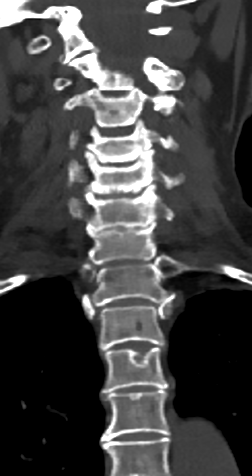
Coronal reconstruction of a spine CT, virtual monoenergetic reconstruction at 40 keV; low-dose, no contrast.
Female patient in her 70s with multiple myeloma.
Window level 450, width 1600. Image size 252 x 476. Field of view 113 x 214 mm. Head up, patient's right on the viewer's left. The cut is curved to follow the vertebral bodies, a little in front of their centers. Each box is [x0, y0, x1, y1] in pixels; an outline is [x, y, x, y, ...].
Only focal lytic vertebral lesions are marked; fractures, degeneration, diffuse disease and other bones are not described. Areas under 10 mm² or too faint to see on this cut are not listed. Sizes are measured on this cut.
Levels shown: C1 to T5.
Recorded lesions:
[{"label": "focal lytic lesion", "size": "6 x 3 mm", "location": "[149, 358, 155, 371]"}]